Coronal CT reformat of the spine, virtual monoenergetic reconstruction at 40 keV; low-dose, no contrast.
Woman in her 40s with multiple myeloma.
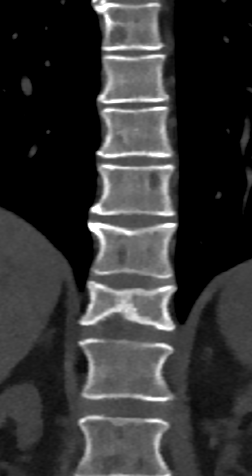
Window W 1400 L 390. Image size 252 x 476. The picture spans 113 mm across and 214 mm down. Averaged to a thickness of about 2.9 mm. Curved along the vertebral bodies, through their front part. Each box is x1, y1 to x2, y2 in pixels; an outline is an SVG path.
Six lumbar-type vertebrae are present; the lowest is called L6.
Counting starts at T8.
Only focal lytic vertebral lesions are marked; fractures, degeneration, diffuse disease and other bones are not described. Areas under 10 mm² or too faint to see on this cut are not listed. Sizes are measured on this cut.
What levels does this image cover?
The image shows T8 to L3.
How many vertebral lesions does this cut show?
Three focal osteolytic lesions.
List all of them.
- Focal osteolytic lesion, 8 x 7 mm, at x1=110 y1=27 x2=124 y2=42.
- Focal osteolytic lesion, 8 x 4 mm, at x1=149 y1=172 x2=158 y2=188.
- Focal osteolytic lesion, 7 x 3 mm, at x1=117 y1=249 x2=124 y2=264.